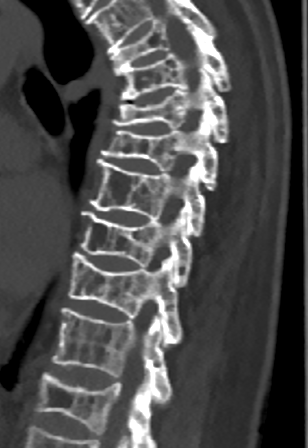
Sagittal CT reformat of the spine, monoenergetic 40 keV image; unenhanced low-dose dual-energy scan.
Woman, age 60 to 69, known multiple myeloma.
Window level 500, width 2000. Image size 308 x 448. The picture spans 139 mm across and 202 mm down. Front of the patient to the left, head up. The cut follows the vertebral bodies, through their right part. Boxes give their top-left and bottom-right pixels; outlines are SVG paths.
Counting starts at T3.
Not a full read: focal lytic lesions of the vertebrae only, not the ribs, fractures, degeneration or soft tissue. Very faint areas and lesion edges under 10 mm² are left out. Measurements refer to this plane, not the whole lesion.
The image shows T3 to L2.
Levels:
T3: x1=73 y1=0 x2=97 y2=17; T4: x1=86 y1=0 x2=152 y2=51; T5: x1=111 y1=0 x2=215 y2=70; T6: x1=116 y1=31 x2=230 y2=99; T7: x1=115 y1=70 x2=228 y2=142; T8: x1=102 y1=121 x2=217 y2=188; T9: x1=91 y1=161 x2=204 y2=235; T10: x1=81 y1=212 x2=191 y2=285; T11: x1=68 y1=253 x2=182 y2=344; T12: x1=53 y1=308 x2=171 y2=403; L1: x1=38 y1=374 x2=156 y2=447; L2: x1=25 y1=427 x2=124 y2=447
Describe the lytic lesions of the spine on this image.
Osteolytic lesion, 6 x 3 mm, in 2 parts (size of the first), x1=114 y1=28 x2=123 y2=38 and x1=116 y1=15 x2=124 y2=22. 7 x 4 mm osteolytic lesion, at x1=149 y1=33 x2=158 y2=46. 12 x 9 mm osteolytic lesion, at x1=136 y1=70 x2=161 y2=90. 6 x 4 mm osteolytic lesion, in 3 parts (size of the first), x1=138 y1=141 x2=148 y2=152, x1=123 y1=143 x2=132 y2=152 and x1=153 y1=148 x2=162 y2=155. 20 x 16 mm osteolytic lesion, at x1=101 y1=170 x2=142 y2=206. Osteolytic lesion, 13 x 10 mm, in 3 parts (size of the first), x1=88 y1=223 x2=109 y2=250, x1=115 y1=235 x2=128 y2=250 and x1=133 y1=232 x2=141 y2=239. 24 x 11 mm osteolytic lesion, outline M94 274L109 280L120 279L121 284L123 286L125 283H128V287L122 292L123 296L118 299L110 298L112 286L109 283H101L89 293H86V288L83 286L78 294H76L75 289L77 284L79 282L87 284L94 278Z. 17 x 7 mm osteolytic lesion, in 3 parts (size of the first), x1=93 y1=328 x2=111 y2=364, x1=66 y1=341 x2=89 y2=362 and x1=70 y1=320 x2=78 y2=337. Osteolytic lesion, 13 x 9 mm, at x1=49 y1=387 x2=72 y2=407. Osteolytic lesion, partly shown, at x1=38 y1=440 x2=54 y2=447.
Summary: ten osteolytic lesions.